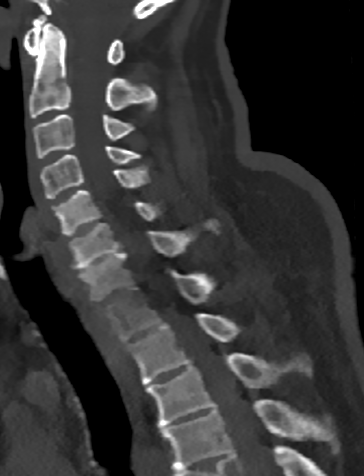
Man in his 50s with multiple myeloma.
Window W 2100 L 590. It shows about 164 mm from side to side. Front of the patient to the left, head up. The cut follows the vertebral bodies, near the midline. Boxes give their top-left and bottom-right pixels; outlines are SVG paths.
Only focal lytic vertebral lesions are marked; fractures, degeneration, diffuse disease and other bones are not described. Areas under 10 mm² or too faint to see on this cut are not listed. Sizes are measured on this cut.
Sagittal CT reformat of the spine, 40 keV virtual monoenergetic image; non-contrast, dual-layer spectral CT.
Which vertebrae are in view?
Vertebrae in view: C1 to T5.
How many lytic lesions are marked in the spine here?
Three focal lytic lesions.
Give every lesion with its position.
6 by 2 mm focal lytic lesion, at x1=49 y1=174 x2=57 y2=186.
12 by 4 mm focal lytic lesion, in 2 parts (size of the first), x1=112 y1=307 x2=128 y2=329 and x1=130 y1=290 x2=143 y2=307.
Partly shown focal lytic lesion, at x1=225 y1=462 x2=239 y2=475.